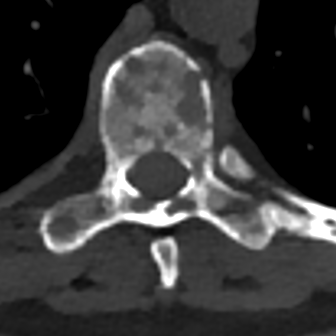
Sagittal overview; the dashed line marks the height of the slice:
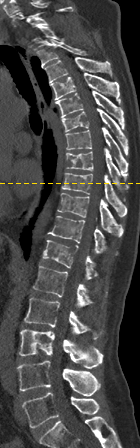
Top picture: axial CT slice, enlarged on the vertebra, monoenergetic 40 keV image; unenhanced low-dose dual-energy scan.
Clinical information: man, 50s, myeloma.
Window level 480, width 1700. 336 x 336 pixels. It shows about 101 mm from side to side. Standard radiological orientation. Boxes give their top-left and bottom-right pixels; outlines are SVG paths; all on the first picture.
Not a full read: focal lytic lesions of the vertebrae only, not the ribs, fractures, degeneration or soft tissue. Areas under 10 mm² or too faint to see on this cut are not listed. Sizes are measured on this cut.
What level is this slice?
Levels in the slice: T8 and T9.
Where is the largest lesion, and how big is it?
Osteolytic lesion, 18 by 9 mm, seen as 5 separate areas, of which the first was measured, x1=177 y1=70 x2=206 y2=128, outline M118 80L133 87L143 104L141 107L122 100L115 89Z, x1=125 y1=57 x2=144 y2=73, x1=132 y1=126 x2=150 y2=137 and x1=164 y1=126 x2=176 y2=137.
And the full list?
Osteolytic lesion, 18 by 9 mm, seen as 5 separate areas, of which the first was measured, x1=177 y1=70 x2=206 y2=128, outline M118 80L133 87L143 104L141 107L122 100L115 89Z, x1=125 y1=57 x2=144 y2=73, x1=132 y1=126 x2=150 y2=137 and x1=164 y1=126 x2=176 y2=137.
Osteolytic lesion, 5 by 3 mm, at x1=135 y1=197 x2=147 y2=209.
Osteolytic lesion, 8 by 4 mm, at x1=168 y1=197 x2=195 y2=213.